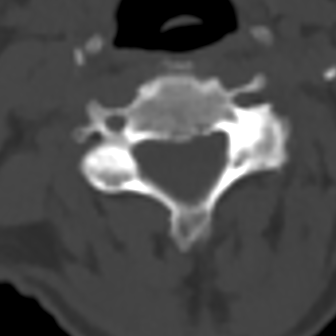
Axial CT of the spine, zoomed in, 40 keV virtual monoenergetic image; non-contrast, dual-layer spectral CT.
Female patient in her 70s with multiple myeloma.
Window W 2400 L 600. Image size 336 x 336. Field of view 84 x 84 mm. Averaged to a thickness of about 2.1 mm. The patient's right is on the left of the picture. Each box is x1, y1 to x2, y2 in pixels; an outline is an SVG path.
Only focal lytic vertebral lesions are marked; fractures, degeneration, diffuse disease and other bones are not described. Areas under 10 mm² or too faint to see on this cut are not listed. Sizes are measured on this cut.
Region: cervical spine.
The vertebra's cross-section is at x1=74 y1=77 x2=286 y2=247.
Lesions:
No lytic lesion is recorded on this cut.